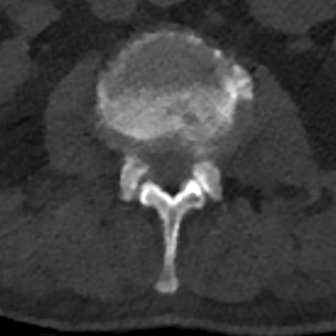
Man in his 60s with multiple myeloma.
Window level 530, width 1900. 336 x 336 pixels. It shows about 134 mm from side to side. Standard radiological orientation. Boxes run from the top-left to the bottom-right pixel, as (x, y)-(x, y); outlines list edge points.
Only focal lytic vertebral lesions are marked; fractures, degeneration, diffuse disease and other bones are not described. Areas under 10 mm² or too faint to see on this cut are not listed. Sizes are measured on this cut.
Axial CT of the spine, zoomed in, monoenergetic 40 keV image; low-dose technique without contrast.
Lumbar spine.
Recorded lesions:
No lytic lesion is recorded on this cut.